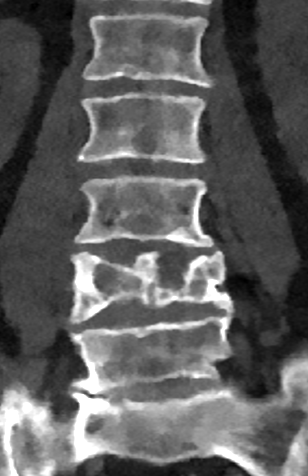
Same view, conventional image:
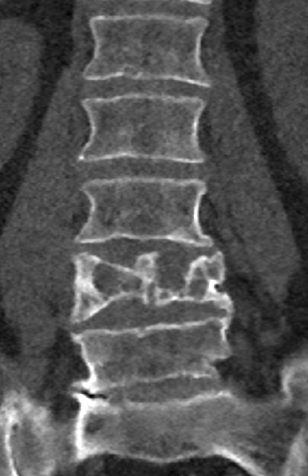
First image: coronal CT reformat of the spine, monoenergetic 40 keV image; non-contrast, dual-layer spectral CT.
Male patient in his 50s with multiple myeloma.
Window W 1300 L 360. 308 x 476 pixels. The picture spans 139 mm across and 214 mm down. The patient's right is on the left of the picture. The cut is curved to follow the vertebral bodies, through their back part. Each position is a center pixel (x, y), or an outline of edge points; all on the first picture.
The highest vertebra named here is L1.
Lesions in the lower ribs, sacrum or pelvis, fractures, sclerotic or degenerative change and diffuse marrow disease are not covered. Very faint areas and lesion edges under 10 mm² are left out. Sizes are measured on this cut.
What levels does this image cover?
Levels shown: L1 to L5.
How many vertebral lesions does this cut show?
Three osteolytic lesions.
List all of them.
- 10 x 5 mm osteolytic lesion, in 2 parts (size of the first), center (110, 216) and center (107, 206).
- 13 x 11 mm osteolytic lesion, at center (106, 276).
- 8 x 6 mm osteolytic lesion, at center (198, 285).